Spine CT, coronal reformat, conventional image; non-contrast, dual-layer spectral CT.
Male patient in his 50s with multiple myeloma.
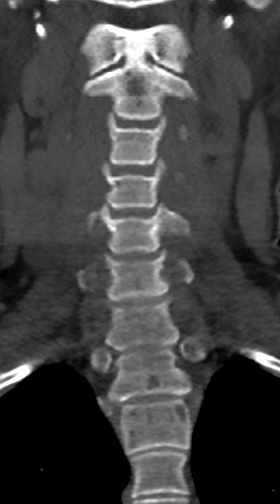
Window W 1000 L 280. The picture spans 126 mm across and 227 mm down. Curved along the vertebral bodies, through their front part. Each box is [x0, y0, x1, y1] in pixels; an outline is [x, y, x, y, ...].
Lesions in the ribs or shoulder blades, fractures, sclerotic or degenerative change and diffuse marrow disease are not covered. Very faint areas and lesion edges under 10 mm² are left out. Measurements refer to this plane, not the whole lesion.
Vertebrae in view: C1 to T4.
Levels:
C1: [84, 23, 185, 72]
C2: [84, 47, 193, 119]
C3: [107, 115, 165, 165]
C4: [103, 163, 163, 208]
C5: [88, 206, 189, 253]
C6: [77, 252, 193, 300]
C7: [105, 302, 178, 349]
T1: [108, 348, 189, 401]
T2: [120, 400, 191, 453]
T3: [131, 451, 187, 496]
T4: [134, 498, 187, 503]
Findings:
| Finding | Size | Location |
|---|---|---|
| lytic lesion | 0.8 x 0.6 cm | [129, 78, 143, 95] |
| lytic lesion | 0.6 x 0.5 cm | [147, 376, 158, 388] |
| lytic lesion | 0.6 x 0.4 cm | [175, 406, 185, 418] |